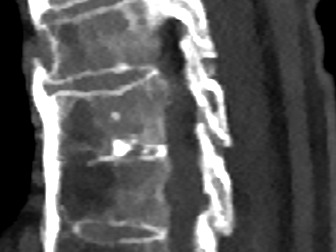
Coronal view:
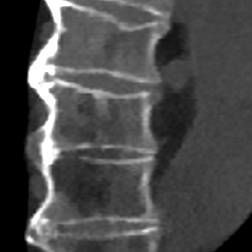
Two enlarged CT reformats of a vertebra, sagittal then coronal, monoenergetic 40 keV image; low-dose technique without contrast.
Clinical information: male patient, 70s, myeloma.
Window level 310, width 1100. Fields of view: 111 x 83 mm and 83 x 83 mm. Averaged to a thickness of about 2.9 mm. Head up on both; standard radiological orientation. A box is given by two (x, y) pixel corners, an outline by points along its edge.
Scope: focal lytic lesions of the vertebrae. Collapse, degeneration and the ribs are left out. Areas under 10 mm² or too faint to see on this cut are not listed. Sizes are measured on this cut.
Region: thoracic spine.
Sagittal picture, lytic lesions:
- Osteolytic lesion, 13 x 6 mm, outline (68, 23) (72, 25) (78, 36) (78, 47) (83, 49) (83, 58) (73, 57) (73, 50) (61, 39) (61, 26).
- Osteolytic lesion, 16 x 10 mm, at (64, 99)-(98, 144).
- Osteolytic lesion, partly visible, outline (71, 163) (82, 163) (87, 167) (106, 163) (116, 179) (107, 190) (110, 205) (100, 213) (89, 211) (72, 222) (75, 238) (101, 247) (124, 247) (125, 251) (58, 251) (58, 239) (63, 234) (61, 221) (69, 219) (68, 215) (61, 214) (66, 209) (58, 203) (64, 175) (61, 168).
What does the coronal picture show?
- Osteolytic lesion, 5 x 3 mm, at (105, 36)-(115, 49).
- Osteolytic lesion, 27 x 14 mm, outline (87, 99) (94, 99) (95, 113) (107, 119) (110, 117) (109, 101) (112, 100) (118, 107) (118, 117) (122, 122) (138, 123) (138, 125) (126, 125) (121, 135) (112, 129) (97, 130) (94, 141) (78, 141) (61, 134) (59, 118) (67, 116) (75, 119) (80, 125) (88, 121) (82, 113) (78, 113) (79, 104).
- Osteolytic lesion, 24 x 16 mm, seen as 2 separate areas, of which the first was measured, outline (73, 160) (101, 166) (101, 172) (112, 178) (105, 212) (95, 208) (85, 216) (75, 205) (69, 204) (69, 198) (64, 192) (54, 189) (51, 166) (55, 161) and (69, 239)-(107, 251).
- Osteolytic lesion, partly visible, at (128, 238)-(148, 251).
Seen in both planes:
The lesion at (60, 23)-(84, 58) (sagittal) is the one at (105, 36)-(115, 49) (coronal).
Sagittal (64, 99)-(98, 144) matches coronal (58, 99)-(138, 141).